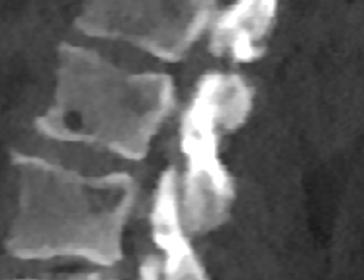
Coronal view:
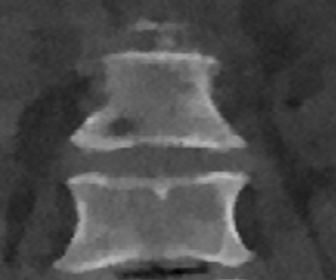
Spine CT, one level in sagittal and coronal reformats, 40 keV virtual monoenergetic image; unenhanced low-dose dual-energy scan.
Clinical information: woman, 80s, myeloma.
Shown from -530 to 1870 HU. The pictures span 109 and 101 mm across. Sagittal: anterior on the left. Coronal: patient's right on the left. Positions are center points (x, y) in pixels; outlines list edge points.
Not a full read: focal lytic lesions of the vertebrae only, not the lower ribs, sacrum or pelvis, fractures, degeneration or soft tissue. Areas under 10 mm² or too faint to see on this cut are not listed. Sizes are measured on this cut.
The pictures show the thoracic and lumbar spine.
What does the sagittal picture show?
| Finding | Size | Location |
|---|---|---|
| lytic lesion | 6 x 6 mm | center (72, 120) |
| lytic lesion | 11 x 8 mm | outline (86, 187) (107, 189) (110, 196) (119, 189) (121, 196) (111, 206) (93, 212) (91, 208) (100, 203) (100, 198) (88, 193) |
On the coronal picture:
| Label | Size on this cut | Position |
|---|---|---|
| lytic lesion | 9 x 6 mm | center (121, 127) |
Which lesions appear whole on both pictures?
Sagittal center (72, 120) matches coronal center (121, 127); AP 6 mm, transverse 8 mm, craniocaudal 6 mm.